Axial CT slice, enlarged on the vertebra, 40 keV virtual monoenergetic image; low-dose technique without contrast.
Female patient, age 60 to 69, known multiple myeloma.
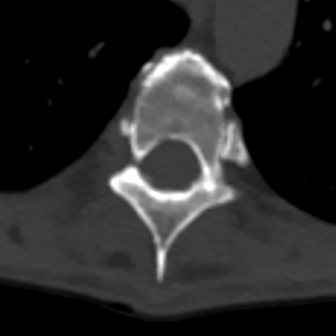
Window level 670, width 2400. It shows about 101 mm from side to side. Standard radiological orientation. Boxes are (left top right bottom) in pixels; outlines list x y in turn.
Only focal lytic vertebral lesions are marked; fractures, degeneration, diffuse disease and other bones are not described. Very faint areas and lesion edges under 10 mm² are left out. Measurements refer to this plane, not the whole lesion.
The slice lies in the thoracic spine.
Levels in the slice: T4 and T5.
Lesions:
No lytic lesion is recorded on this cut.